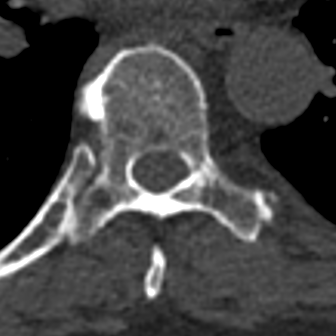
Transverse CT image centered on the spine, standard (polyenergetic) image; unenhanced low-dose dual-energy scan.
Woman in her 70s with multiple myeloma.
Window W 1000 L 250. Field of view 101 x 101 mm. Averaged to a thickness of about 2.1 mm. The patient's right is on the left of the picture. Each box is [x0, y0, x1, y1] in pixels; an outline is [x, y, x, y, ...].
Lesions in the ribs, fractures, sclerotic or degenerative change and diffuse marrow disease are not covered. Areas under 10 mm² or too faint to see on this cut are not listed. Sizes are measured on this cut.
Thoracic spine.
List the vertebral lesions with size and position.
- 6 x 4 mm lytic lesion, at [114, 122, 131, 136].
- 4 x 3 mm lytic lesion, at [152, 131, 165, 142].
- 4 x 3 mm lytic lesion, at [163, 61, 173, 74].